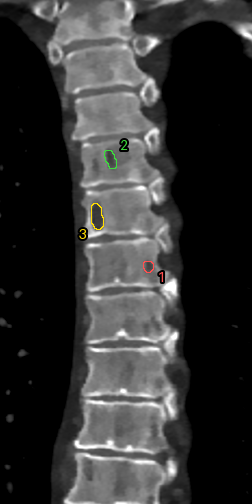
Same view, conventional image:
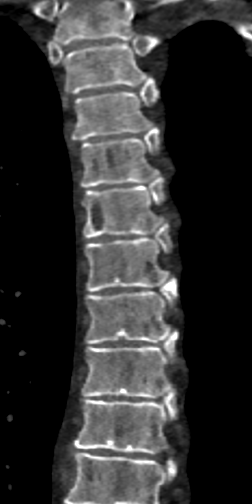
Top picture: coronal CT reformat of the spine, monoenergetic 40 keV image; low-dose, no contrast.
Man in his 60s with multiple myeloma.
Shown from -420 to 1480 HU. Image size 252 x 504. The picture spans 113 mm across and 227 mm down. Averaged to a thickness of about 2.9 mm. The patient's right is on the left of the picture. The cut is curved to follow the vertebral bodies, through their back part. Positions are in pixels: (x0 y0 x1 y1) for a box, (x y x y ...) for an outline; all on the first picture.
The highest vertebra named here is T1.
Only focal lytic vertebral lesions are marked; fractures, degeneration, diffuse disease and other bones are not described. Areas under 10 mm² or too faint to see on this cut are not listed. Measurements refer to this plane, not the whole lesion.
Levels shown: T1 to T10.
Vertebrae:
T1: (53 0 133 43); T2: (64 43 145 93); T3: (73 91 150 140); T4: (79 139 156 186); T5: (82 186 161 237); T6: (84 238 167 290); T7: (86 291 169 342); T8: (81 347 169 398); T9: (73 400 167 453); T10: (64 453 163 503)
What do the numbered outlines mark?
1. Osteolytic lesion, 5 x 4 mm, at (144 262 152 271).
2. Osteolytic lesion, 8 x 4 mm, at (105 151 115 167).
3. Osteolytic lesion, 11 x 5 mm, at (92 204 102 228).